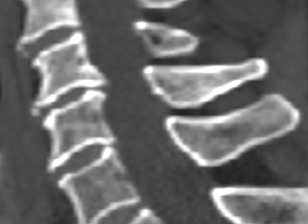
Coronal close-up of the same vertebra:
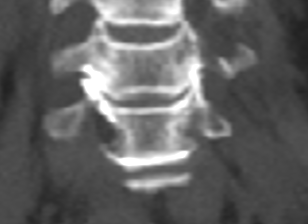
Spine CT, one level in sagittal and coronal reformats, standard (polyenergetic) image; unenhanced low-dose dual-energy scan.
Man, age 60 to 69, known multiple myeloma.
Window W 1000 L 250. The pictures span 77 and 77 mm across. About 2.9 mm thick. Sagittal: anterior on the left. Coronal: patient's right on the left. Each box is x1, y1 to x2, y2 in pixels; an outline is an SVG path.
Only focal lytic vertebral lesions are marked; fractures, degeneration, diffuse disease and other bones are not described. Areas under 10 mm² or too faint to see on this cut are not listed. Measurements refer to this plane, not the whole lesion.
Cervical and thoracic spine.
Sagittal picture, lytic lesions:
No focal lytic lesion is marked on this image.
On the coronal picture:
No lytic lesion is recorded on this cut.